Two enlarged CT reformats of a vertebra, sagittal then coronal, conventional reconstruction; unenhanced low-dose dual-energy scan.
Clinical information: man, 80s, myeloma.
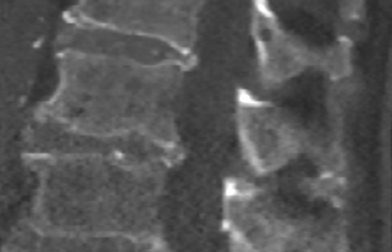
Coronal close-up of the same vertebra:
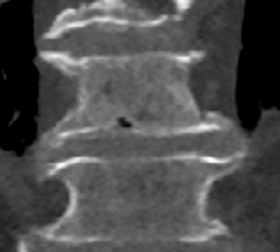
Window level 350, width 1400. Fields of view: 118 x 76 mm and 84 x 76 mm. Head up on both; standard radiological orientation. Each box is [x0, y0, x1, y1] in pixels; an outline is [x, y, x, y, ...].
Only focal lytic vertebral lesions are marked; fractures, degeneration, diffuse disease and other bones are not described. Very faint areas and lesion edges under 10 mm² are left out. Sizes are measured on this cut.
Region: thoracic and lumbar spine.
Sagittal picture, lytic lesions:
No lytic lesion was outlined on this cut.
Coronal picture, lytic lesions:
No lytic lesion was outlined on this cut.